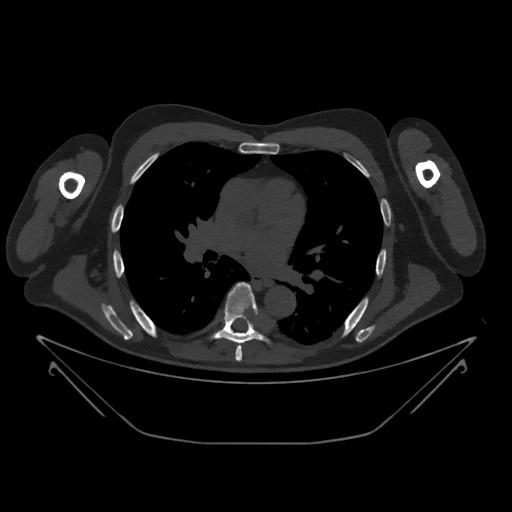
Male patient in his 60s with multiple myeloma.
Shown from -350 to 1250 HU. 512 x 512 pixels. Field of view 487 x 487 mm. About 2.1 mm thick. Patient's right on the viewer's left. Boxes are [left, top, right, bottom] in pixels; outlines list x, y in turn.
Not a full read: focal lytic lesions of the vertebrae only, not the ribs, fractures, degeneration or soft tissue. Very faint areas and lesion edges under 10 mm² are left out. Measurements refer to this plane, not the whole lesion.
CT, axial slice, full field of view, virtual monoenergetic reconstruction at 40 keV; low-dose, no contrast.
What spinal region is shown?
Region: thoracic spine.
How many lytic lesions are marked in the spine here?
One lytic lesion.
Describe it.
Lytic lesion, 14 x 11 mm, at [243, 306, 254, 320].